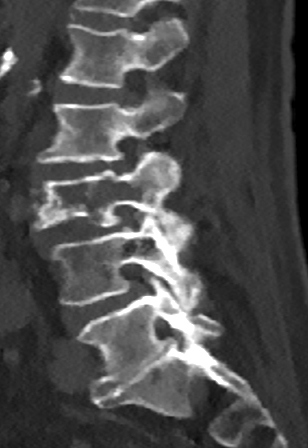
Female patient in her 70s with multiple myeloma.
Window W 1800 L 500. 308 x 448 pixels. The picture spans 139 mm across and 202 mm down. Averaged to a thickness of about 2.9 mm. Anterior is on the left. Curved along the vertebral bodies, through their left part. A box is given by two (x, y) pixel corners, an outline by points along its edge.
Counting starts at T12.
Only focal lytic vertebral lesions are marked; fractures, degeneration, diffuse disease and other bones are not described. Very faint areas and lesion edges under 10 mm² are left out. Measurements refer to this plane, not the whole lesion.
Sagittal CT reformat of the spine, monoenergetic 40 keV image; unenhanced low-dose dual-energy scan.
Vertebrae in view: T12 to L5.
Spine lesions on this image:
- Osteolytic lesion, 39 mm, outline (100, 180) (112, 180) (115, 183) (125, 182) (132, 188) (140, 188) (141, 198) (139, 200) (117, 199) (104, 206) (95, 207) (93, 210) (82, 202) (62, 205) (62, 197) (56, 191) (58, 188) (87, 184) (84, 193) (90, 198) (92, 189) (98, 185).
- Osteolytic lesion, 6 mm, at (70, 248)-(83, 258).
- Osteolytic lesion, 8 mm, seen as 2 separate areas, of which the first was measured, (136, 240)-(153, 252) and (123, 243)-(134, 253).